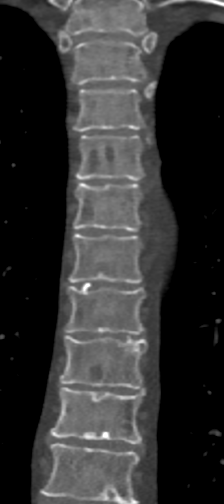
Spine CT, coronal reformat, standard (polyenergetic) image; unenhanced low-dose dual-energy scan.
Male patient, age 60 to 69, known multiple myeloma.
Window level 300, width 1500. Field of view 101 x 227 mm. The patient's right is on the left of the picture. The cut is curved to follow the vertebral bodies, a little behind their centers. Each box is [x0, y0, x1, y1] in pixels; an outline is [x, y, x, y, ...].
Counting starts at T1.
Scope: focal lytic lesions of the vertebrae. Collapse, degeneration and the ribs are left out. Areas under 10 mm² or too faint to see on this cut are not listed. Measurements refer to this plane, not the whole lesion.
Vertebrae in view: T1 to T10.
Findings:
10 by 4 mm lytic lesion, at [89, 150, 98, 171].
8 by 4 mm lytic lesion, at [105, 146, 114, 163].
5 by 4 mm lytic lesion, at [82, 209, 92, 217].
9 by 6 mm lytic lesion, at [90, 363, 102, 380].
9 by 6 mm lytic lesion, at [118, 400, 132, 419].